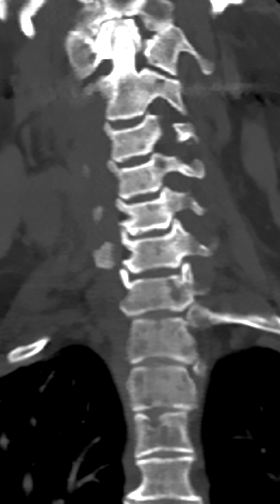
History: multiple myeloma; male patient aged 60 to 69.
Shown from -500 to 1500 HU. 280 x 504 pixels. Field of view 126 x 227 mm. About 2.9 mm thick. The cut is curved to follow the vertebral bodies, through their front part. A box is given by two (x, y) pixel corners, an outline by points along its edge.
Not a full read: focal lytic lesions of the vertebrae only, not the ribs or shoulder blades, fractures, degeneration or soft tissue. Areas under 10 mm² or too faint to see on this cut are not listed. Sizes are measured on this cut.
Coronal CT reformat of the spine, monoenergetic 40 keV image; unenhanced low-dose dual-energy scan.
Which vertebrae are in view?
The image shows C1 to T4.
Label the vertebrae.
C1: (65, 19)-(210, 78)
C2: (94, 27)-(184, 119)
C3: (104, 114)-(194, 161)
C4: (109, 154)-(203, 198)
C5: (94, 188)-(203, 234)
C6: (93, 220)-(211, 272)
C7: (120, 264)-(198, 315)
T1: (126, 318)-(195, 363)
T2: (128, 367)-(196, 409)
T3: (133, 412)-(192, 457)
T4: (128, 457)-(201, 501)
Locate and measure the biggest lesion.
15 x 9 mm focal osteolytic lesion, outline (163, 427) (166, 429) (166, 435) (168, 437) (174, 436) (174, 432) (176, 431) (179, 432) (179, 439) (171, 445) (157, 442) (153, 446) (150, 446) (150, 437) (159, 437).
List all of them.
- 4 x 3 mm focal osteolytic lesion, at (155, 161)-(164, 167).
- 11 x 7 mm focal osteolytic lesion, at (167, 279)-(183, 300).
- 9 x 6 mm focal osteolytic lesion, at (134, 333)-(147, 352).
- 6 x 3 mm focal osteolytic lesion, at (181, 346)-(192, 353).
- 7 x 3 mm focal osteolytic lesion, at (135, 375)-(142, 390).
- 7 x 5 mm focal osteolytic lesion, at (177, 375)-(188, 389).
- 6 x 5 mm focal osteolytic lesion, at (148, 415)-(159, 426).
- 15 x 9 mm focal osteolytic lesion, outline (163, 427) (166, 429) (166, 435) (168, 437) (174, 436) (174, 432) (176, 431) (179, 432) (179, 439) (171, 445) (157, 442) (153, 446) (150, 446) (150, 437) (159, 437).